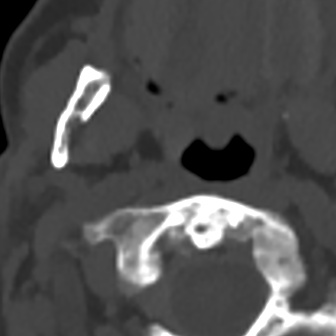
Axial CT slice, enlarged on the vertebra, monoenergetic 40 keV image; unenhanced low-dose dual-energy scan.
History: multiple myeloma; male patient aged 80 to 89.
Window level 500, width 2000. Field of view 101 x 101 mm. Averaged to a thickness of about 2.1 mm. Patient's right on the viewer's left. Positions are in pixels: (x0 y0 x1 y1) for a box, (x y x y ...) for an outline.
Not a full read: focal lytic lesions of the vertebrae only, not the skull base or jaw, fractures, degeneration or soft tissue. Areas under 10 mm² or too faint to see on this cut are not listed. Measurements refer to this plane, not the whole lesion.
Levels in the slice: C1 and C2.
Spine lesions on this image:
No lytic lesion is recorded on this cut.